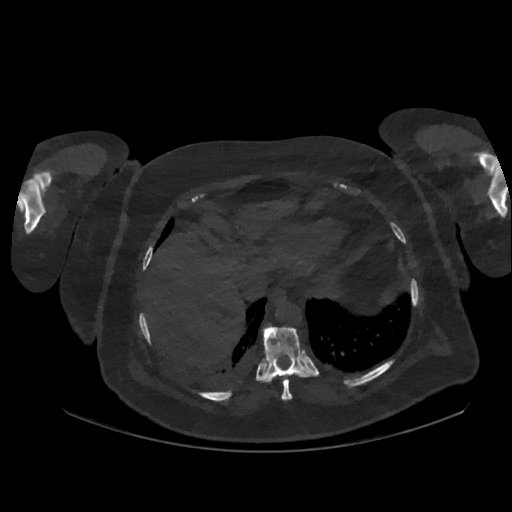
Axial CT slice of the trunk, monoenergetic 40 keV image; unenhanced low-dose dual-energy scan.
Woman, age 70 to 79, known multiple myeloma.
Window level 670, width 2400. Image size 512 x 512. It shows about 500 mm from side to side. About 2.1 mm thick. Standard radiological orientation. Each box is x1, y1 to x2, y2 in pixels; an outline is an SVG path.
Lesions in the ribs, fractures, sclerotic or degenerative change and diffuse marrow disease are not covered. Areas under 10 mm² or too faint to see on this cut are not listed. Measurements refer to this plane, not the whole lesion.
Thoracic spine.
Vertebra: x1=262 y1=327 x2=310 y2=381.
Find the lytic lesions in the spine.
9 x 7 mm focal osteolytic lesion, at x1=269 y1=338 x2=276 y2=344. Focal osteolytic lesion, 14 x 7 mm, in 3 parts (size of the first), x1=287 y1=337 x2=295 y2=348, x1=294 y1=349 x2=297 y2=357 and x1=294 y1=359 x2=297 y2=366.
Summary: two focal osteolytic lesions. Largest: 14 x 7 mm.